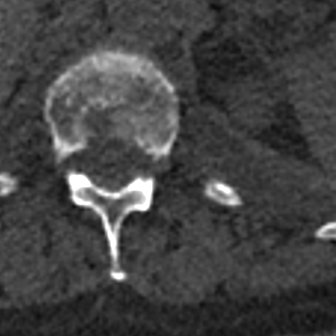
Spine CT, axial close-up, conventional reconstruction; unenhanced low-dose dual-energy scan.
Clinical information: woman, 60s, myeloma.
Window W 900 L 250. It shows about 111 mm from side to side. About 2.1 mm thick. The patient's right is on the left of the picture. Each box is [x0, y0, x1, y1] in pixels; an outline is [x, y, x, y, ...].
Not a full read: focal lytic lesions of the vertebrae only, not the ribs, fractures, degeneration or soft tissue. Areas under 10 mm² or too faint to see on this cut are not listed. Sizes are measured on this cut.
The slice lies in the thoracic spine.
The slice passes through T12.
Recorded lesions:
- 12 by 9 mm lytic lesion, at [49, 97, 76, 133].
- 9 by 8 mm lytic lesion, at [84, 110, 110, 133].
- 6 by 4 mm lytic lesion, at [138, 82, 150, 100].